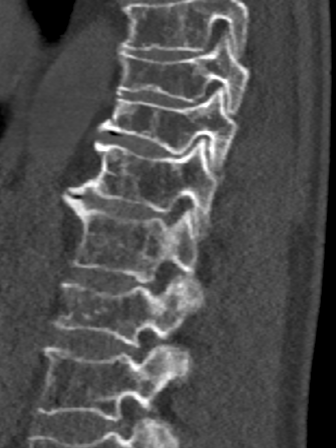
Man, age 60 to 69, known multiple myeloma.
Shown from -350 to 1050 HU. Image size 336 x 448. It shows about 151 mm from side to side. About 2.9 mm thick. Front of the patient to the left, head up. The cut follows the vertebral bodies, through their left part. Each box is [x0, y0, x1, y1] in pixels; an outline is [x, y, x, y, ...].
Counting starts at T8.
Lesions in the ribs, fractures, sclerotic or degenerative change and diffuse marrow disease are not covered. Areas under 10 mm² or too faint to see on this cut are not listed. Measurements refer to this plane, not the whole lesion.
Spine CT, sagittal reformat, conventional reconstruction; low-dose, no contrast.
Vertebrae in view: T8 to L3.
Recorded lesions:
22 mm focal lytic lesion, in 2 parts (size of the first), [134, 10, 176, 46] and [186, 8, 204, 36]. 34 mm focal lytic lesion, outline [131, 60, 154, 66, 160, 73, 172, 66, 180, 68, 183, 65, 188, 65, 191, 67, 192, 78, 200, 77, 202, 83, 196, 93, 190, 96, 184, 94, 181, 87, 184, 80, 180, 76, 175, 82, 171, 82, 168, 88, 164, 88, 155, 82, 138, 83, 132, 80, 130, 76, 132, 68, 129, 63]. 18 mm focal lytic lesion, in 2 parts (size of the first), [156, 111, 195, 146] and [119, 106, 152, 130]. 7 mm focal lytic lesion, at [210, 117, 224, 127]. 30 mm focal lytic lesion, in 2 parts (size of the first), outline [144, 161, 151, 167, 158, 163, 162, 171, 167, 165, 168, 169, 174, 171, 178, 176, 184, 174, 184, 166, 187, 164, 197, 164, 198, 171, 193, 181, 175, 189, 169, 198, 154, 202, 140, 194, 138, 185, 140, 175, 131, 169] and [106, 161, 121, 194]. 11 mm focal lytic lesion, in 2 parts (size of the first), [90, 218, 113, 232] and [86, 240, 94, 253]. Focal lytic lesion, 11 mm, in 2 parts (size of the first), [134, 227, 146, 250] and [149, 248, 157, 254]. Focal lytic lesion, 22 mm, at [86, 296, 128, 326]. 41 mm focal lytic lesion, in 2 parts (size of the first), outline [63, 360, 72, 360, 76, 368, 68, 380, 68, 388, 71, 390, 80, 389, 87, 383, 95, 386, 97, 381, 103, 378, 102, 370, 108, 369, 115, 362, 126, 367, 125, 375, 133, 381, 135, 386, 113, 385, 111, 389, 101, 392, 87, 384, 82, 404, 73, 403, 73, 400, 79, 396, 78, 392, 63, 392, 61, 394, 63, 400, 58, 406, 47, 406, 47, 399, 56, 395, 54, 372] and [101, 404, 113, 412]. Focal lytic lesion, partly shown, at [97, 443, 113, 447].
Summary: ten focal lytic lesions.